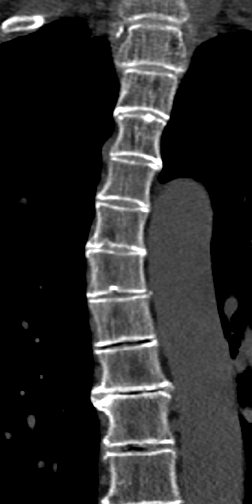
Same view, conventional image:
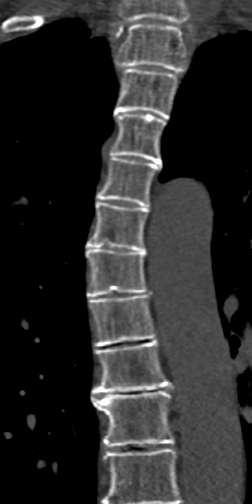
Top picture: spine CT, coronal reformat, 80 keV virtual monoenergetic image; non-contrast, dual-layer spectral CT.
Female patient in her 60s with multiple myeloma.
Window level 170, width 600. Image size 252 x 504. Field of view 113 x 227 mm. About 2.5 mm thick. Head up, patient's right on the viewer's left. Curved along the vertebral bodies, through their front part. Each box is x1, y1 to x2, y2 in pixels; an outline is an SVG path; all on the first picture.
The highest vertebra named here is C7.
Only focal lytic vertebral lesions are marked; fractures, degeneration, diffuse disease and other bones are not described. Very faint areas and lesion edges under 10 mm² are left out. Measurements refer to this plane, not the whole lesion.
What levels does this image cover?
Vertebrae in view: C7 to T10.
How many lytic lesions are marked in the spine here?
Eight focal lytic lesions.
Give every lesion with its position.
- Focal lytic lesion, 5 x 2 mm, at x1=128 y1=46 x2=134 y2=57.
- Focal lytic lesion, 12 x 6 mm, at x1=168 y1=36 x2=182 y2=61.
- Focal lytic lesion, 11 x 6 mm, at x1=137 y1=77 x2=160 y2=90.
- Focal lytic lesion, 6 x 5 mm, at x1=103 y1=229 x2=114 y2=239.
- Focal lytic lesion, 6 x 3 mm, at x1=104 y1=258 x2=110 y2=270.
- Focal lytic lesion, 11 x 5 mm, at x1=113 y1=307 x2=125 y2=330.
- Focal lytic lesion, 14 x 8 mm, at x1=129 y1=357 x2=150 y2=381.
- Focal lytic lesion, 12 x 5 mm, at x1=128 y1=463 x2=139 y2=490.